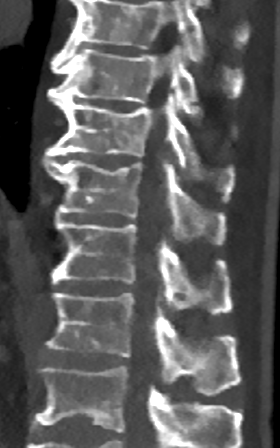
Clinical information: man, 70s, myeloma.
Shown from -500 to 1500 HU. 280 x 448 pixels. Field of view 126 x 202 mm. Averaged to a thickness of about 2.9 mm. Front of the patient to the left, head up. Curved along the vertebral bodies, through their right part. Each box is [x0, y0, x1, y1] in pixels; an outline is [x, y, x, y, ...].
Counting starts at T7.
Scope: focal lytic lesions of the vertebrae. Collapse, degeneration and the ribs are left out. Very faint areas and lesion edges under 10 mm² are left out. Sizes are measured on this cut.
Spine CT, sagittal reformat, 40 keV virtual monoenergetic image; unenhanced low-dose dual-energy scan.
The image shows T7 to L3.
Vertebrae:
T7: [194, 0, 248, 44]
T8: [56, 0, 241, 96]
T9: [49, 47, 200, 115]
T10: [47, 95, 232, 192]
T11: [45, 159, 224, 244]
T12: [51, 215, 230, 313]
L1: [47, 293, 239, 395]
L2: [36, 367, 241, 447]
L3: [27, 441, 122, 447]
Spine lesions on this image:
6 x 4 mm osteolytic lesion, at [142, 19, 154, 28]. 10 x 6 mm osteolytic lesion, at [77, 168, 91, 187].
Summary: two osteolytic lesions. The largest measures 10 x 6 mm.